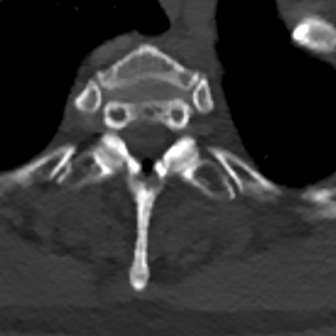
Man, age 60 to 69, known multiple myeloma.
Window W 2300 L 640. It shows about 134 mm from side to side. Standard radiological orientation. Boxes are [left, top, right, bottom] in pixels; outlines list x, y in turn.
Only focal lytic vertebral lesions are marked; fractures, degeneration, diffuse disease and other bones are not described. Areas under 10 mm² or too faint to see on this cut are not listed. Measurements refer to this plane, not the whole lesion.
Transverse CT image centered on the spine, 40 keV virtual monoenergetic image; low-dose, no contrast.
Thoracic spine.
The slice cuts parts of T1, T2 and T3.
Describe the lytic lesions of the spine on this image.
Osteolytic lesion, 5 x 4 mm, at [112, 110, 122, 119].
Summary: one osteolytic lesion.